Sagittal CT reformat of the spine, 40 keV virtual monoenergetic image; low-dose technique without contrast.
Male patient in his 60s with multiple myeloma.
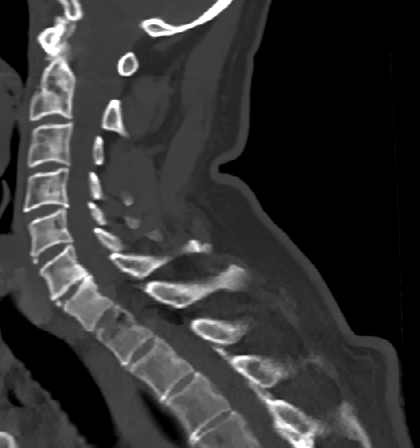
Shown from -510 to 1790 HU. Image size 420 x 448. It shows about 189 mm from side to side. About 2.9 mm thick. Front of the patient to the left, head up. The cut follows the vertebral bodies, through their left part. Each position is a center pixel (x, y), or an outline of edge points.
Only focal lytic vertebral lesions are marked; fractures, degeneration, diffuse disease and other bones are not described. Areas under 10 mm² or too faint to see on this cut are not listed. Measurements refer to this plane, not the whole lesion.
The image shows C1 to T5.
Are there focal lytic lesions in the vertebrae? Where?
- Osteolytic lesion, 11 x 5 mm, at center (55, 86).
- Osteolytic lesion, 12 x 4 mm, at center (35, 191).
- Osteolytic lesion, 6 x 5 mm, at center (122, 318).
- Osteolytic lesion, 8 x 3 mm, at center (151, 363).